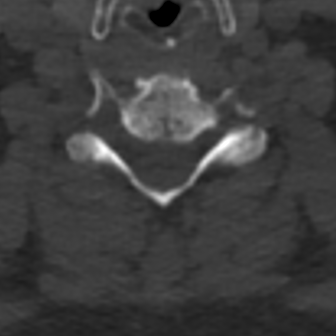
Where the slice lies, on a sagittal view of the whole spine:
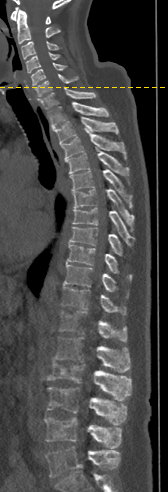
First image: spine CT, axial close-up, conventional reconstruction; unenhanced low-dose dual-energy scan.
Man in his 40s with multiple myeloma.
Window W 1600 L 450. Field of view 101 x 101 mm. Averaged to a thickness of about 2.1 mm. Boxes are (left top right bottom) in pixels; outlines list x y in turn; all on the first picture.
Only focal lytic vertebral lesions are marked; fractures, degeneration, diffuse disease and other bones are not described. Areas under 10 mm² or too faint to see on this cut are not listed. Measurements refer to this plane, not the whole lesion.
Levels in the slice: C6 and C7.
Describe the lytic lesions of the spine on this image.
No lytic lesion was outlined on this cut.